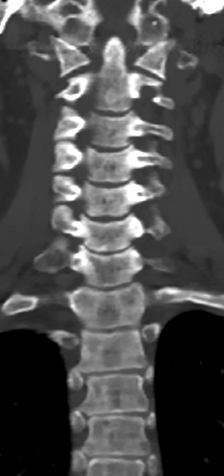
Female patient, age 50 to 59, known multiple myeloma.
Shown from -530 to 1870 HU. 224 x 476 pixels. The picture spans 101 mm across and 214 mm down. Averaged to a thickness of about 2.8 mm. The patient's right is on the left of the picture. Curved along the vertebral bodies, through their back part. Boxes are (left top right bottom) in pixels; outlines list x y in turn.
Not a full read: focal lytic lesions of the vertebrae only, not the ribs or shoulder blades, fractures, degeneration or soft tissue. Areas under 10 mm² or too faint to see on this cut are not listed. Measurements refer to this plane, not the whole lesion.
Coronal reconstruction of a spine CT, virtual monoenergetic reconstruction at 40 keV; low-dose, no contrast.
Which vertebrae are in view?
The image shows C1 to T5.
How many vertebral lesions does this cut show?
No lytic lesion was outlined on this cut.